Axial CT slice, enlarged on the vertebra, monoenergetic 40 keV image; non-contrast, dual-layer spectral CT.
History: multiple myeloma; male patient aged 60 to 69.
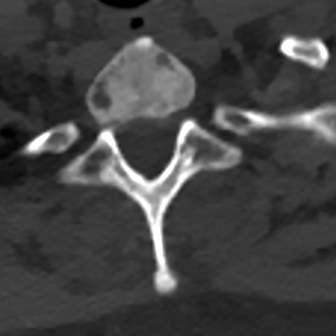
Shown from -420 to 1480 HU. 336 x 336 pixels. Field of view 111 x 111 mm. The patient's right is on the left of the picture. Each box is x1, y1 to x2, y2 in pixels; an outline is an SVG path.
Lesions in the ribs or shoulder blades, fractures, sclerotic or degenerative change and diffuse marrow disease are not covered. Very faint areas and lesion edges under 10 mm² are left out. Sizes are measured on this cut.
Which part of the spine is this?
The slice lies in the thoracic spine.
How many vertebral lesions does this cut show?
Two focal lytic lesions.
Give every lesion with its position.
Focal lytic lesion, 9 x 5 mm, at x1=94 y1=83 x2=111 y2=108.
Focal lytic lesion, 7 x 4 mm, at x1=156 y1=53 x2=173 y2=69.